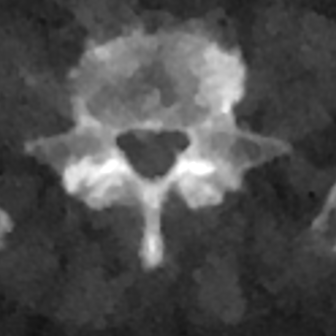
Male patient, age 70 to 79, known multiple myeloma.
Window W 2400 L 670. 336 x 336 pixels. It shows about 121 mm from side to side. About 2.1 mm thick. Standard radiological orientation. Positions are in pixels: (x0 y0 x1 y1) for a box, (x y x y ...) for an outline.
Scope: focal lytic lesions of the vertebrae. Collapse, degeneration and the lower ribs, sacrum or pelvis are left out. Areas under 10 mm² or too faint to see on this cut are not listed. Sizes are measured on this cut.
Transverse CT image centered on the spine, 40 keV virtual monoenergetic image; unenhanced low-dose dual-energy scan.
Region: lumbar spine.
Levels in the slice: L4 and L5.
Recorded lesions:
No lytic lesion was outlined on this cut.